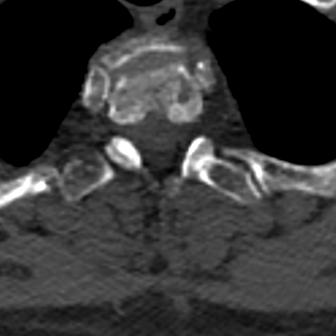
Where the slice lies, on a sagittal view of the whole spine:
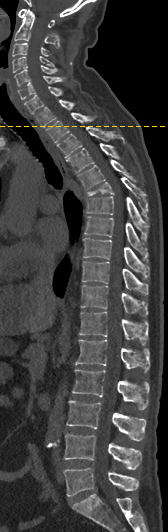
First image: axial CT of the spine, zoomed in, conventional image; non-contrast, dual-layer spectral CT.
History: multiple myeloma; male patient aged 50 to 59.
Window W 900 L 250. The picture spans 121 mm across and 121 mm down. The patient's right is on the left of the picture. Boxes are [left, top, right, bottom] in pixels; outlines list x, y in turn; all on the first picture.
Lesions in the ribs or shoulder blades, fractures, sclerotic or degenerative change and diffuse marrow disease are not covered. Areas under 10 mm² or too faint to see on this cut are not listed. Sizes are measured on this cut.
The slice cuts parts of T1, T2 and T3.
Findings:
- 9 mm focal lytic lesion, at [178, 79, 191, 102].